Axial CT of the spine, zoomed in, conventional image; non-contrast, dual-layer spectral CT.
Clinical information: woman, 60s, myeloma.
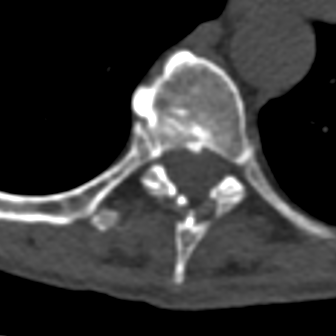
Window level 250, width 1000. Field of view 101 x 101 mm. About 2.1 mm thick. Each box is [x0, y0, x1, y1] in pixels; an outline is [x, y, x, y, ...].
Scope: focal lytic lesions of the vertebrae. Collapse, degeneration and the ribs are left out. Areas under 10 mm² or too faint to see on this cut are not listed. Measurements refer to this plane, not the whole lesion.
Region: thoracic spine.
Levels in the slice: T6 and T7.
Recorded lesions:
No lytic lesion is recorded on this cut.